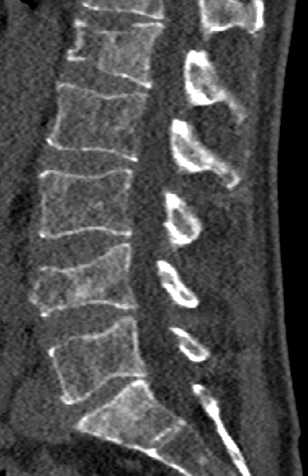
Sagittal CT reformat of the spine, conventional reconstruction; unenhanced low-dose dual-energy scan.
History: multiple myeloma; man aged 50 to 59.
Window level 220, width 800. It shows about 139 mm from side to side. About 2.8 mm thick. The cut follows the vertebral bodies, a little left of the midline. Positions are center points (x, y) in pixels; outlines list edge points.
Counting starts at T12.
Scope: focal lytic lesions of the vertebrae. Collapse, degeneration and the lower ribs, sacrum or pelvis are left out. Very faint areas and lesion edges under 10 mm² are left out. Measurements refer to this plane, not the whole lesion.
The image shows T12 to L5.
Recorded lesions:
- 14 by 10 mm osteolytic lesion, in 2 parts (size of the first), outline (85, 34) (95, 34) (102, 38) (99, 42) (100, 49) (97, 53) (96, 60) (90, 54) (86, 56) (77, 55) (85, 44) and center (123, 39); mean about 50 HU.
- 10 by 9 mm osteolytic lesion, in 2 parts (size of the first), outline (122, 130) (126, 130) (129, 134) (133, 134) (133, 149) (117, 149) (114, 146) (114, 137) and center (132, 121); mean about 60 HU.
- 22 by 8 mm osteolytic lesion, outline (100, 178) (107, 178) (109, 180) (109, 186) (115, 191) (111, 197) (111, 202) (113, 204) (116, 203) (123, 211) (123, 220) (119, 222) (112, 220) (109, 210) (104, 208) (104, 203) (99, 198) (99, 194) (104, 188) (99, 182); mean about 60 HU.
- 16 by 13 mm osteolytic lesion, outline (57, 273) (61, 273) (70, 280) (70, 286) (66, 288) (66, 297) (55, 303) (56, 292) (51, 291) (47, 294) (47, 302) (44, 303) (38, 296) (40, 282) (47, 277) (55, 276); mean about 80 HU.
- 10 by 8 mm osteolytic lesion, at center (116, 290); mean about 60 HU.
- 9 by 6 mm osteolytic lesion, at center (84, 382).
- 12 by 9 mm osteolytic lesion, outline (108, 349) (117, 350) (117, 356) (121, 358) (115, 371) (108, 371) (106, 369) (101, 370) (101, 366) (96, 363) (101, 361) (100, 358) (105, 355) (105, 352); mean about 70 HU.